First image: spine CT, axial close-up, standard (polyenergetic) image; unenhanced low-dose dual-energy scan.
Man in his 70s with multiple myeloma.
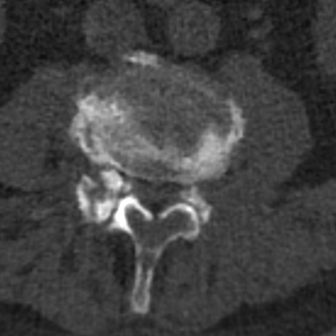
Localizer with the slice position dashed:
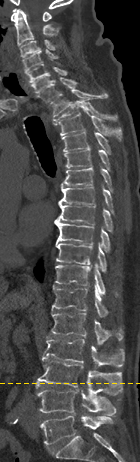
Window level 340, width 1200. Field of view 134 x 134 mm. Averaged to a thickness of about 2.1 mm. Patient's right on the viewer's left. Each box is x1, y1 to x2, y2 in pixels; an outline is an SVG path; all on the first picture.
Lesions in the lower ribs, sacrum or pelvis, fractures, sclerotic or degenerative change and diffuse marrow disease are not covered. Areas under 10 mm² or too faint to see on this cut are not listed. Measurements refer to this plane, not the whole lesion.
The slice cuts parts of L3 and L4.
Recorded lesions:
2.3 x 1.4 cm osteolytic lesion, outline M176 213H181L185 216V227L175 232H170L162 242L151 247L145 246V241L135 231L130 221V217L133 214L148 223L156 218L162 221Z; about 40 HU inside.
In all, one osteolytic lesion on this image.